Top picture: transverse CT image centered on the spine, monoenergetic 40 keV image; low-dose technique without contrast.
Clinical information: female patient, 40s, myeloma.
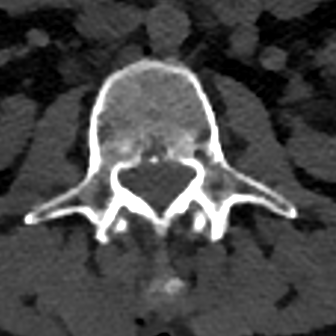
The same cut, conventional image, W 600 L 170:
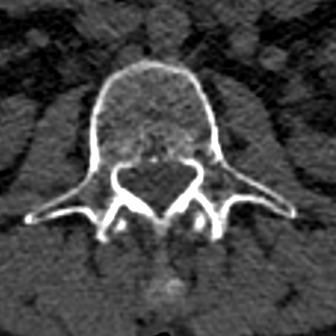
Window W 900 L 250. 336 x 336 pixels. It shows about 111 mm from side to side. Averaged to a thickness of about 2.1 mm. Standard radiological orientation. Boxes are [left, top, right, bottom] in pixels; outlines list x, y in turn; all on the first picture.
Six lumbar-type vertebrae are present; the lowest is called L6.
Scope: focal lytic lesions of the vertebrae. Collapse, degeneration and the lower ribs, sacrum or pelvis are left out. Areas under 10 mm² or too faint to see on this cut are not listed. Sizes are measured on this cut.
Lumbar spine.
The slice passes through L3.
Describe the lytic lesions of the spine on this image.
- Lytic lesion, 10 by 6 mm, at [141, 135, 166, 158].
- Lytic lesion, 7 by 3 mm, seen as 2 separate areas, of which the first was measured, [194, 129, 211, 143] and [194, 150, 208, 161].